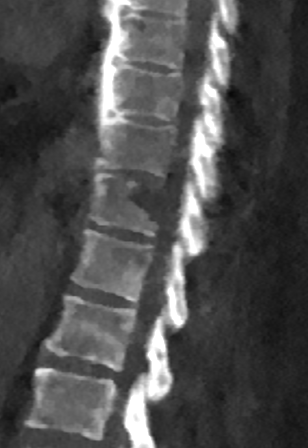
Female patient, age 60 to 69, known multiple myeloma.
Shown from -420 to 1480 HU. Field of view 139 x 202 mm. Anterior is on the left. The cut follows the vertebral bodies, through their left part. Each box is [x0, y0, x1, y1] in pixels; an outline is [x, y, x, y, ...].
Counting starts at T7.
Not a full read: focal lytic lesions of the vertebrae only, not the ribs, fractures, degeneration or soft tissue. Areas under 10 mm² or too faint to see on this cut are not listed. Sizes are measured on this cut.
Sagittal CT reformat of the spine, monoenergetic 40 keV image; non-contrast, dual-layer spectral CT.
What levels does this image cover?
Vertebrae in view: T7 to L2.
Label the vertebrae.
T7: [103, 0, 238, 32]
T8: [103, 10, 230, 85]
T9: [98, 63, 223, 144]
T10: [96, 116, 217, 199]
T11: [90, 174, 205, 255]
T12: [70, 230, 186, 328]
L1: [45, 296, 171, 400]
L2: [25, 367, 154, 447]
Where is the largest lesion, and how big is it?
21 mm focal osteolytic lesion, outline [142, 183, 158, 183, 161, 186, 175, 188, 175, 192, 165, 194, 156, 202, 156, 211, 152, 216, 129, 198, 131, 191, 134, 188, 138, 188].
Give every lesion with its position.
- 5 mm focal osteolytic lesion, at [136, 21, 145, 31].
- 21 mm focal osteolytic lesion, outline [142, 183, 158, 183, 161, 186, 175, 188, 175, 192, 165, 194, 156, 202, 156, 211, 152, 216, 129, 198, 131, 191, 134, 188, 138, 188].